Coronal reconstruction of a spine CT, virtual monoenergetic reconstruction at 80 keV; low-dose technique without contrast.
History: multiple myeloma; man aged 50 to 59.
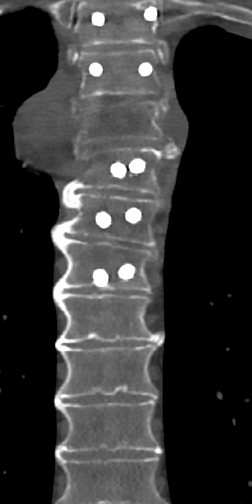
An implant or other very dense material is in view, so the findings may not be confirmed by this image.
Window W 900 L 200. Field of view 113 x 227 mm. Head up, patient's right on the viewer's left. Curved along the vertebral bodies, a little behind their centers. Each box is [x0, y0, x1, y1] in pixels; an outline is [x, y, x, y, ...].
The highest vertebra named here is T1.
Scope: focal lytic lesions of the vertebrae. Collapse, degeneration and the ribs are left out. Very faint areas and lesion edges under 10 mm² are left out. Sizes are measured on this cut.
The image shows T1 to T10.
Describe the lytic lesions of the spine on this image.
No focal lytic lesion is marked on this image.